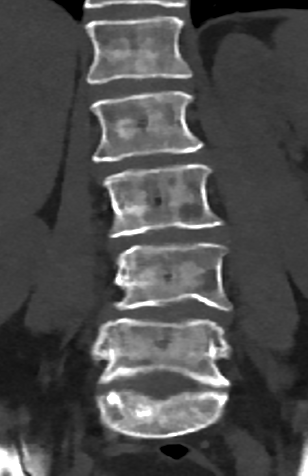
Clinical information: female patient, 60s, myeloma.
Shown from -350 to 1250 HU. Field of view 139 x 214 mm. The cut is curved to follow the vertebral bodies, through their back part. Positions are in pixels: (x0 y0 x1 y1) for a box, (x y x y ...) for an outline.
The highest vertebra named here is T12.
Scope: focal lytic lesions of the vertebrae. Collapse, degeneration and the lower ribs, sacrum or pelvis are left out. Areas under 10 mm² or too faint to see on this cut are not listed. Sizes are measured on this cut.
Spine CT, coronal reformat, virtual monoenergetic reconstruction at 40 keV; non-contrast, dual-layer spectral CT.
Vertebrae in view: T12 to L5.
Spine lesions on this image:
1.2 x 0.8 cm focal lytic lesion, seen as 2 separate areas, of which the first was measured, (179 203 202 220) and (190 183 200 196). Focal lytic lesion, 1.1 x 0.7 cm, at (203 270 217 292). Focal lytic lesion, 1.0 x 0.6 cm, at (155 328 170 347). 0.7 x 0.3 cm focal lytic lesion, at (211 331 219 346).
Summary: four focal lytic lesions.